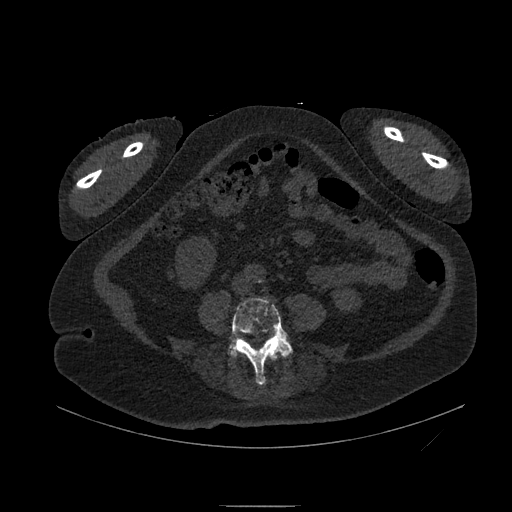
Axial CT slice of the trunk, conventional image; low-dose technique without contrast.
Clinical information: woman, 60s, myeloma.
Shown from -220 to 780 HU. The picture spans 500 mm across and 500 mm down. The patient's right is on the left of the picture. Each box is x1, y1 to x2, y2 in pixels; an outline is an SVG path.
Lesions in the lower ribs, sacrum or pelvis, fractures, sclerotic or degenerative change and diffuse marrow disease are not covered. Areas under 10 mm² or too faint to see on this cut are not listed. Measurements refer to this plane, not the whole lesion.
Region: lumbar spine.
Vertebra: x1=231 y1=298 x2=292 y2=383.
Recorded lesions:
Lytic lesion, 5 x 3 mm, at x1=236 y1=318 x2=238 y2=322. Lytic lesion, 26 x 21 mm, in 3 parts (size of the first), outline M264 307L263 315L266 316L268 314V311L271 312L270 314L272 316H277L278 321L273 323L272 326L269 328L255 330L253 321H256L258 323L261 322L259 320V317L253 314L258 313Z, x1=246 y1=301 x2=259 y2=307 and x1=263 y1=303 x2=270 y2=307.
Summary: two lytic lesions. Largest: 26 x 21 mm.